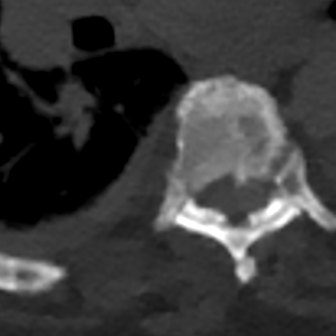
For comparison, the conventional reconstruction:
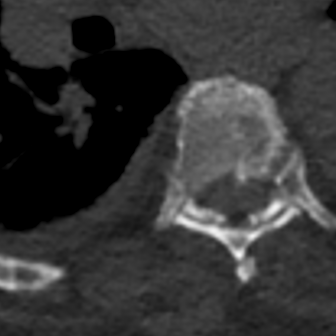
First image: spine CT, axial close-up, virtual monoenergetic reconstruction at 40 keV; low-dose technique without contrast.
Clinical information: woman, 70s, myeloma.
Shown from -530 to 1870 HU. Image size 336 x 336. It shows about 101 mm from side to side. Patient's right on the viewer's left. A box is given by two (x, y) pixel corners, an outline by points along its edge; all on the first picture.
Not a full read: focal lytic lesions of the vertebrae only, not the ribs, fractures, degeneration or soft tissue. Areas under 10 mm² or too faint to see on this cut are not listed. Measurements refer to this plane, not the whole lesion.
Thoracic spine.
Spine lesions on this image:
No lytic lesion was outlined on this cut.